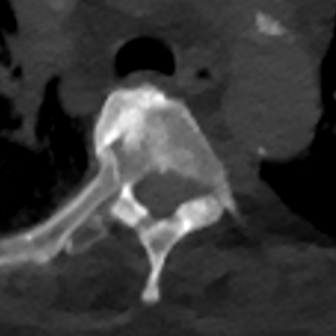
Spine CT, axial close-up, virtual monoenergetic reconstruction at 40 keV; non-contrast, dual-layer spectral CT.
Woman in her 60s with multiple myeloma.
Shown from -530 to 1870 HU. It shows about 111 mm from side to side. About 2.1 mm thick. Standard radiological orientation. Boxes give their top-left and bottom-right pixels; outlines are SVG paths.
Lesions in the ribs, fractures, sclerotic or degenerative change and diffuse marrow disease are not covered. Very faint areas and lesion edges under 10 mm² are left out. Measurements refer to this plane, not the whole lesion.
Thoracic spine.
Levels in the slice: T4 and T5.
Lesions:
No lytic lesion is recorded on this cut.